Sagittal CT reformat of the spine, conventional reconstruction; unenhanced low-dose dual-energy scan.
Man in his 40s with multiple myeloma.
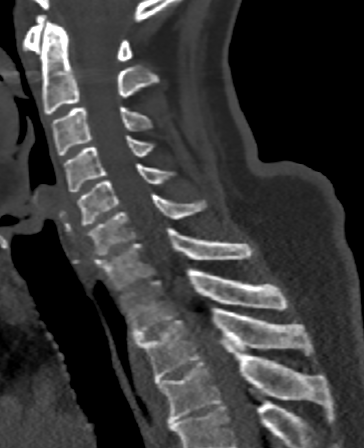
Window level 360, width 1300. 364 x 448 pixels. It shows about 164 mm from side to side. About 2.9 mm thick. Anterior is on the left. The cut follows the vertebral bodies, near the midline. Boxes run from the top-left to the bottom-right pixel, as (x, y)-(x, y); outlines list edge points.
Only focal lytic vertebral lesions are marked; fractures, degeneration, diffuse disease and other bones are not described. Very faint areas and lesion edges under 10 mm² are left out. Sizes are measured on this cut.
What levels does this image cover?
The image shows C1 to T4.
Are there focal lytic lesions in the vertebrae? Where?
- Osteolytic lesion, partly visible, at (199, 437)-(209, 447).